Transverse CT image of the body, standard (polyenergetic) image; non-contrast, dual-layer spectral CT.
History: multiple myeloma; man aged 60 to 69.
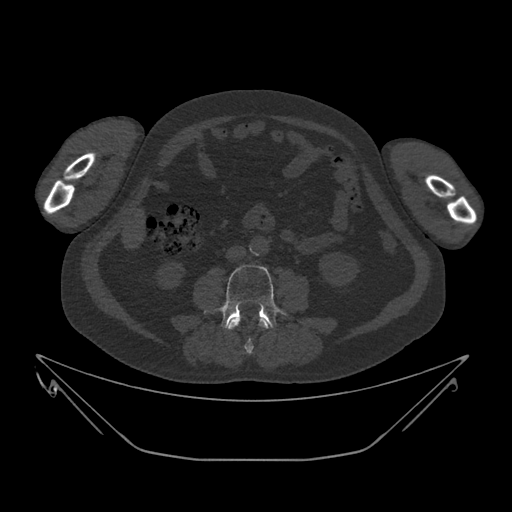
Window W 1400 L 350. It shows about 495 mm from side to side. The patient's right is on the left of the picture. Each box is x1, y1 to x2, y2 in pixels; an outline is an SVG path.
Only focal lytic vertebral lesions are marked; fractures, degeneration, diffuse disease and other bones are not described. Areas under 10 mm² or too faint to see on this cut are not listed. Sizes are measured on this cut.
Lumbar spine.
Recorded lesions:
Focal osteolytic lesion, 1.0 x 0.7 cm, at x1=231 y1=281 x2=238 y2=290. 1.5 x 1.0 cm focal osteolytic lesion, at x1=255 y1=284 x2=268 y2=294.
Total: two focal osteolytic lesions. The largest measures 1.5 x 1.0 cm.